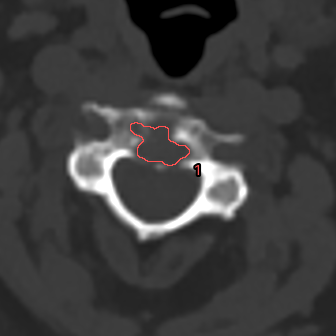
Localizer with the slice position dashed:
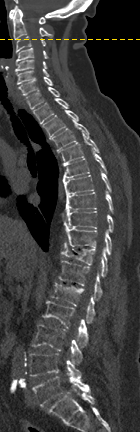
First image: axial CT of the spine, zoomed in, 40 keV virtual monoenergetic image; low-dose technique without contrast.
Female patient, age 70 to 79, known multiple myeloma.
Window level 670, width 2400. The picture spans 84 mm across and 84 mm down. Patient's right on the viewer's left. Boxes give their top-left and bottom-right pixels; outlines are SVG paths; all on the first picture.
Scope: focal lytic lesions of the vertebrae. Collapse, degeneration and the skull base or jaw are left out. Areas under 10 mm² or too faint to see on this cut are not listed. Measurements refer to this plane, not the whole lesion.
This is C3.
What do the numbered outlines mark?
1. 1.6 x 0.9 cm focal lytic lesion, outline M135 123L154 130L166 128L167 139L184 146L188 152L171 164L140 156L138 148L144 139L131 129Z.